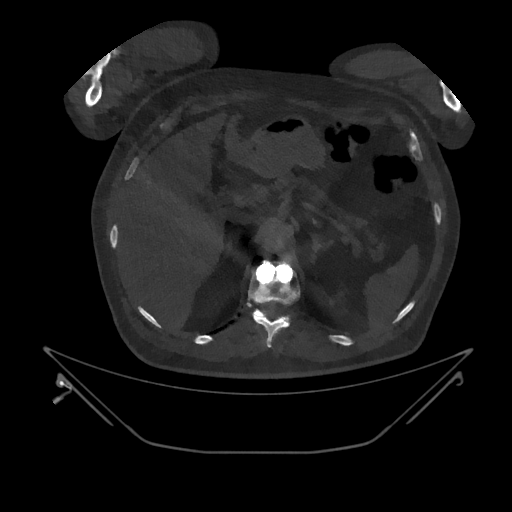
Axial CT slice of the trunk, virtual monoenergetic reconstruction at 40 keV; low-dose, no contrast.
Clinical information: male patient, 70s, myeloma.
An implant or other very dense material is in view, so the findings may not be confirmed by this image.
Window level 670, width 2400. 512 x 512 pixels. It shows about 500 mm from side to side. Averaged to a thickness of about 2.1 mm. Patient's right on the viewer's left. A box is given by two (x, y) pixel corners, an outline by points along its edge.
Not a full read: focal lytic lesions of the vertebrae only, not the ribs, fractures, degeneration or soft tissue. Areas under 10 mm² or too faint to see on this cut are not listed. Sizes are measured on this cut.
Thoracic spine.
The slice cuts parts of T11 and T12.
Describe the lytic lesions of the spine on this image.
No focal lytic lesion is marked on this image.